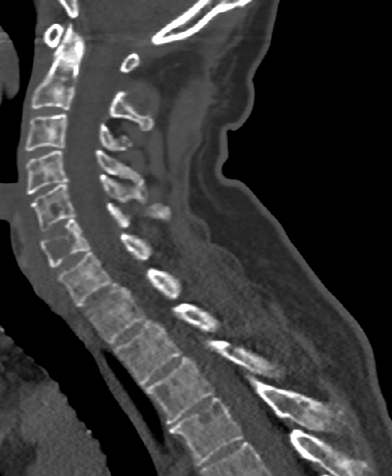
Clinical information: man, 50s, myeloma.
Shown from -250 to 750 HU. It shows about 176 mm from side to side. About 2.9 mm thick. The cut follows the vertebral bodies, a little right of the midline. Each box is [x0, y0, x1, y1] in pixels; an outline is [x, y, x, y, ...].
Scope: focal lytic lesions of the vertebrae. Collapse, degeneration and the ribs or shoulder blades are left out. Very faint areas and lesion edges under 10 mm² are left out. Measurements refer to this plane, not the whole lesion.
Sagittal CT reformat of the spine, conventional image; low-dose technique without contrast.
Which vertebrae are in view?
Vertebrae in view: C1 to T5.
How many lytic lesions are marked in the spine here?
Nine focal lytic lesions.
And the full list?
6 x 3 mm focal lytic lesion, at [39, 94, 51, 101].
7 x 3 mm focal lytic lesion, at [64, 72, 71, 86].
7 x 4 mm focal lytic lesion, at [33, 131, 43, 143].
5 x 3 mm focal lytic lesion, at [33, 176, 40, 184].
5 x 4 mm focal lytic lesion, at [50, 204, 60, 215].
14 x 11 mm focal lytic lesion, at [46, 230, 73, 258].
9 x 6 mm focal lytic lesion, at [156, 385, 170, 402].
6 x 5 mm focal lytic lesion, at [200, 412, 210, 422].
5 x 4 mm focal lytic lesion, at [211, 404, 220, 413].